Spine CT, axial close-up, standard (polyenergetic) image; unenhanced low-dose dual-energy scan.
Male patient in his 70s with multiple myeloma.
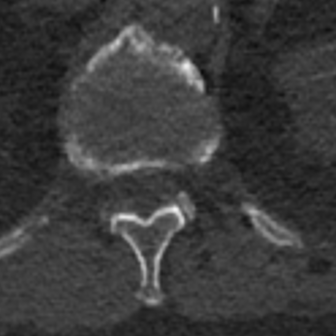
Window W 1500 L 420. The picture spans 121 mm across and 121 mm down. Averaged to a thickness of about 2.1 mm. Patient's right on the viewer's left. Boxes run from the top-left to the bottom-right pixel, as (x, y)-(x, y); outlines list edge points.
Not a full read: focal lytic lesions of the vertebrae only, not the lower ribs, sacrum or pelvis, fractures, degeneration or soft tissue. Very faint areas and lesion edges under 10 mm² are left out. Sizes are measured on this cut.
Region: thoracic and lumbar spine.
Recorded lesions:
No lytic lesion was outlined on this cut.